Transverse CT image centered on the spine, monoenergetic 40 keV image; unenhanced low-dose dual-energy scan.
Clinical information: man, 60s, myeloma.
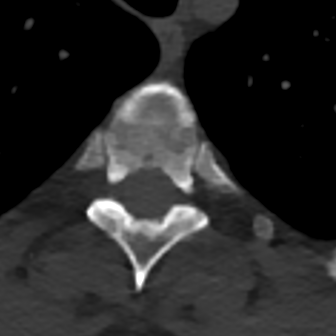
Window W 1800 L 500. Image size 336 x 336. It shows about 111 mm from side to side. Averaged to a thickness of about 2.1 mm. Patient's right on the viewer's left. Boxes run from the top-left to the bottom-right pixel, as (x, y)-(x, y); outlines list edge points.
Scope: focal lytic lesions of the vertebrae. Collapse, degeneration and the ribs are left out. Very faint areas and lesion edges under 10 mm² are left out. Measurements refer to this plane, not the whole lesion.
Region: thoracic spine.
Levels in the slice: T3 and T4.
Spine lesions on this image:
No focal lytic lesion is marked on this image.